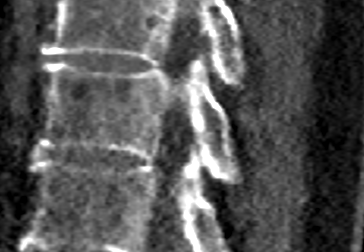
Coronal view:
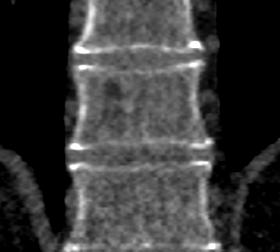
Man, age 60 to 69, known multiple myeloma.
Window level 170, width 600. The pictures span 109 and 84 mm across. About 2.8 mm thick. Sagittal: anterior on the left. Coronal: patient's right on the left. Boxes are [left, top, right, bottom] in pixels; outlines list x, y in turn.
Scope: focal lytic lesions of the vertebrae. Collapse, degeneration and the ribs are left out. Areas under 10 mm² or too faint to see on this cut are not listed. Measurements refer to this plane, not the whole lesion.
Sagittal and coronal CT close-ups of one vertebra, standard (polyenergetic) image; non-contrast, dual-layer spectral CT.
Thoracic spine.
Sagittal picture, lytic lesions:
Lytic lesion, 6 x 5 mm, at [71, 82, 89, 99].
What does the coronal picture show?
- Lytic lesion, 6 x 5 mm, at [105, 80, 122, 99].
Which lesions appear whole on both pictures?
Sagittal [71, 82, 89, 99] matches coronal [105, 80, 122, 99]; AP 6 mm, transverse 5 mm, craniocaudal 6 mm.